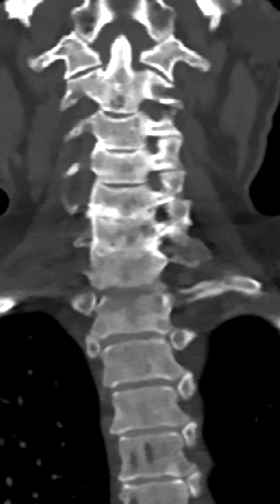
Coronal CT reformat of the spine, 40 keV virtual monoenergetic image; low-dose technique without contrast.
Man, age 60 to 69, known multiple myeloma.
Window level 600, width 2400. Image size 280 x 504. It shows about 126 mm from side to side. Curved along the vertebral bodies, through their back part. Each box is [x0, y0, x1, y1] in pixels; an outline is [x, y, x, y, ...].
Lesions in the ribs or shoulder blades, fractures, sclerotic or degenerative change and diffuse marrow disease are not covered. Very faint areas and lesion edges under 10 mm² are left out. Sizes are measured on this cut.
The image shows C1 to T5.
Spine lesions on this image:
Focal lytic lesion, 7 by 5 mm, at [110, 95, 125, 107]. 8 by 4 mm focal lytic lesion, at [130, 452, 138, 469]. 9 by 4 mm focal lytic lesion, at [143, 444, 153, 462].
Total: three focal lytic lesions.